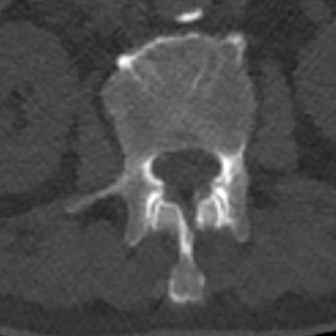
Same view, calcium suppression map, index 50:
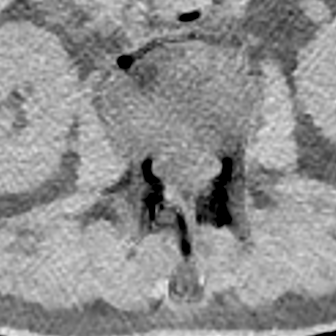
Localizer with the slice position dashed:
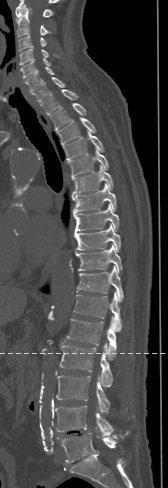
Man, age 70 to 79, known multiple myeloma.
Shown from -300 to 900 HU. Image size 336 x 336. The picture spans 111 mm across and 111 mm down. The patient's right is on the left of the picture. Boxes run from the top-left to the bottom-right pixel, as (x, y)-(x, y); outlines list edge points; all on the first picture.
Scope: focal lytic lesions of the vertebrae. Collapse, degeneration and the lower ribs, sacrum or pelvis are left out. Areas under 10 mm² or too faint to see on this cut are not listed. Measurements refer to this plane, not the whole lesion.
Top picture: axial CT slice, enlarged on the vertebra, virtual monoenergetic reconstruction at 80 keV; low-dose, no contrast.
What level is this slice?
Levels in the slice: L1 and L2.
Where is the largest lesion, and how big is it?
No focal lytic lesion is marked on this image.